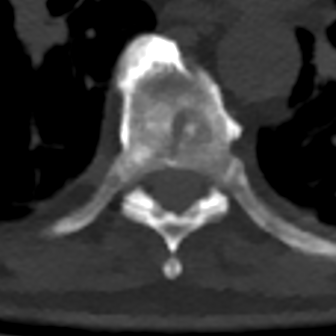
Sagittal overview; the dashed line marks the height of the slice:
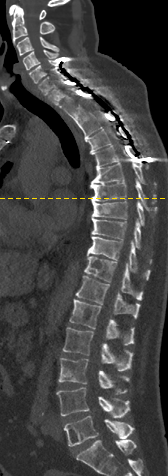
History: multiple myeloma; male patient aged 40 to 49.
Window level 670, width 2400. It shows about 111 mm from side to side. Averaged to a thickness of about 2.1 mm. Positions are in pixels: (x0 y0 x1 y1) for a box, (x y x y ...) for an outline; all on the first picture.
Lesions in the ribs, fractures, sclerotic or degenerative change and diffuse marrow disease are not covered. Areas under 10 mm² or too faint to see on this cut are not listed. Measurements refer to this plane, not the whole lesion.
First image: axial CT of the spine, zoomed in, monoenergetic 40 keV image; unenhanced low-dose dual-energy scan.
Levels in the slice: T7 and T8.
The vertebra's cross-section is at (120 40 239 249).
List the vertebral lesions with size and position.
No focal lytic lesion is marked on this image.